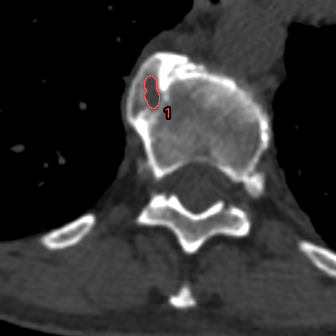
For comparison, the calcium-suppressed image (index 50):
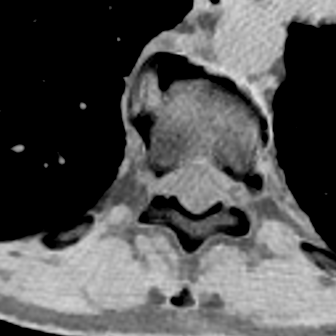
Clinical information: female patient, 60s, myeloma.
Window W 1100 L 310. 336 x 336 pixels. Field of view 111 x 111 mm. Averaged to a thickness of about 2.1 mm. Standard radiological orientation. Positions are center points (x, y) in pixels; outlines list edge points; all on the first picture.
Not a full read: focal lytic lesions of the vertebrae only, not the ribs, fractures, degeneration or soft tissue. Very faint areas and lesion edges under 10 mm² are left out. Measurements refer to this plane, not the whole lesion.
First image: axial CT of the spine, zoomed in, standard (polyenergetic) image; unenhanced low-dose dual-energy scan.
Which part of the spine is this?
The slice lies in the thoracic spine.
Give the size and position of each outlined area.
1. Focal osteolytic lesion, 10 x 4 mm, outline (150, 76) (155, 80) (155, 90) (158, 95) (158, 102) (154, 107) (149, 105) (145, 97) (147, 91) (145, 81).